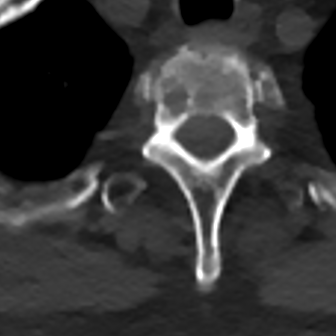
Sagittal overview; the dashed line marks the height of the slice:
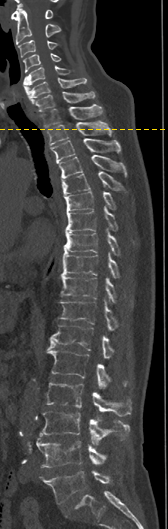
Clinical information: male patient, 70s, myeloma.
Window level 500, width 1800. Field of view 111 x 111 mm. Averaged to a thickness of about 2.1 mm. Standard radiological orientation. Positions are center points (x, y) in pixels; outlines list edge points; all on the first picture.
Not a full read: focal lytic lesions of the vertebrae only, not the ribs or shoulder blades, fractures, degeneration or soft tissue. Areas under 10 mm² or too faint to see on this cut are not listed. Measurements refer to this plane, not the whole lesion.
First image: transverse CT image centered on the spine, virtual monoenergetic reconstruction at 40 keV; unenhanced low-dose dual-energy scan.
Levels in the slice: T2 and T3.
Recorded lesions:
9 mm osteolytic lesion, at center (176, 102).
Total: one osteolytic lesion.